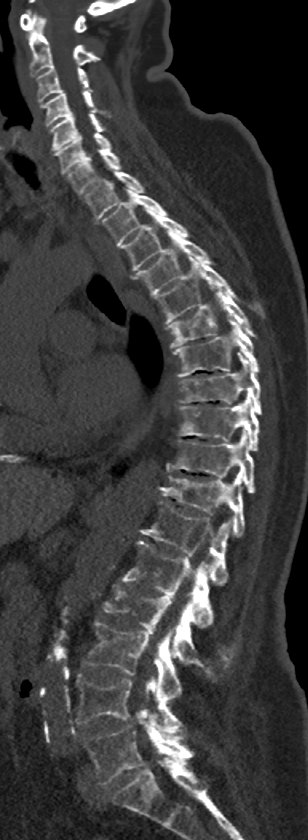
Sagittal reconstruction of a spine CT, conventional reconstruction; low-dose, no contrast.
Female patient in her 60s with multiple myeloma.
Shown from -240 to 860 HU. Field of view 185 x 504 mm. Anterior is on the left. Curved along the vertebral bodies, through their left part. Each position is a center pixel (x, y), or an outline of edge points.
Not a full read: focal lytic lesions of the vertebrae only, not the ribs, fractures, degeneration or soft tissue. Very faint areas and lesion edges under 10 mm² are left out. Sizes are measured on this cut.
Vertebrae in view: C1 to L5.
Findings:
Osteolytic lesion, 4 x 3 mm, at center (37, 48). Osteolytic lesion, 12 x 6 mm, at center (115, 227); mean about 80 HU. Osteolytic lesion, 14 x 10 mm, at center (143, 251); mean about 80 HU. Osteolytic lesion, 11 x 9 mm, at center (159, 275); mean about 90 HU. Osteolytic lesion, 8 x 7 mm, at center (170, 300); mean about 40 HU. Osteolytic lesion, 5 x 4 mm, at center (188, 283). 10 x 6 mm osteolytic lesion, seen as 2 separate areas, of which the first was measured, center (199, 326) and center (185, 333). Osteolytic lesion, 12 x 10 mm, at center (209, 357); mean about 50 HU. Osteolytic lesion, 6 x 4 mm, at center (192, 386). 13 x 8 mm osteolytic lesion, at center (202, 421); mean about 70 HU. 9 x 8 mm osteolytic lesion, at center (190, 495); mean about 20 HU. Osteolytic lesion, 15 x 6 mm, at center (195, 536); mean about 30 HU. Osteolytic lesion, 6 x 4 mm, at center (108, 635).
Total: 13 osteolytic lesions.